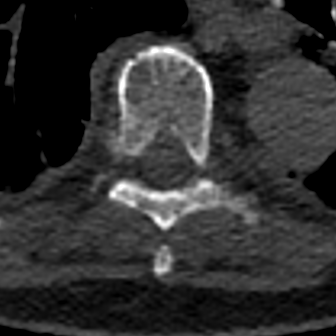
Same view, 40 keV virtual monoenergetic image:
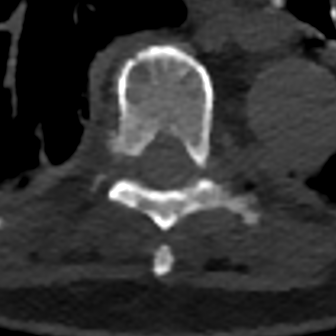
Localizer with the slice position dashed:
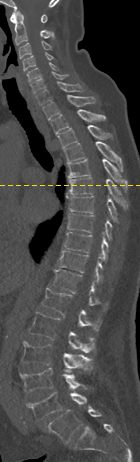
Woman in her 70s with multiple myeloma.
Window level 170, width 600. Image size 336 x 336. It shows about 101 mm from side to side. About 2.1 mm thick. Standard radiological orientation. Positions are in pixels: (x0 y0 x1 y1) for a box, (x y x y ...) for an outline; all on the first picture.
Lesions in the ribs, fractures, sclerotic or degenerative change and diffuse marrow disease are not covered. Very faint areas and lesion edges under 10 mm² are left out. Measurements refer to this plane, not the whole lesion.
First image: transverse CT image centered on the spine, virtual monoenergetic reconstruction at 80 keV; unenhanced low-dose dual-energy scan.
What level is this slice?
The slice cuts parts of T5 and T6.
Vertebra: (109 46 250 228).
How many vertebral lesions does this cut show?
One lytic lesion.
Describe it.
0.7 x 0.6 cm lytic lesion, at (129 65 150 84).